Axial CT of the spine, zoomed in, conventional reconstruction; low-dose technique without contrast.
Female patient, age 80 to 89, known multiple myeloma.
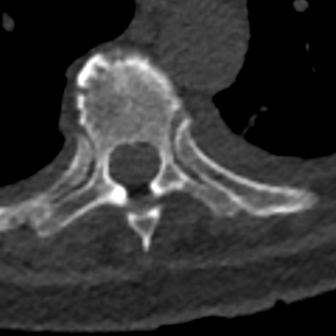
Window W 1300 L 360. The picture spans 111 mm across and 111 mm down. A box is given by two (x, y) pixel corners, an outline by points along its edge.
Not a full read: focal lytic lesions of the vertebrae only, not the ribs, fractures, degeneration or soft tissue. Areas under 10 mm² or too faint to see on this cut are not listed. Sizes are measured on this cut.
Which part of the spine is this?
The slice lies in the thoracic spine.
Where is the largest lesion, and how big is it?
No lytic lesion was outlined on this cut.